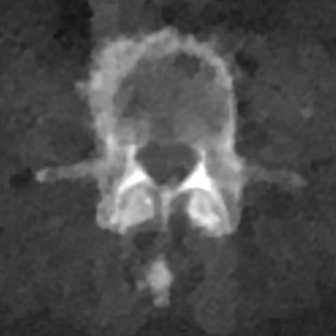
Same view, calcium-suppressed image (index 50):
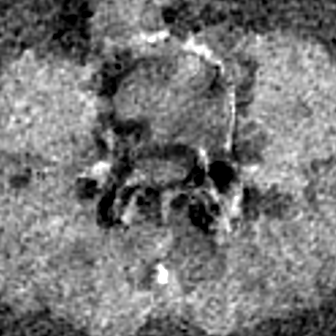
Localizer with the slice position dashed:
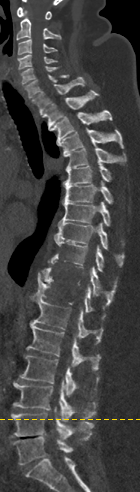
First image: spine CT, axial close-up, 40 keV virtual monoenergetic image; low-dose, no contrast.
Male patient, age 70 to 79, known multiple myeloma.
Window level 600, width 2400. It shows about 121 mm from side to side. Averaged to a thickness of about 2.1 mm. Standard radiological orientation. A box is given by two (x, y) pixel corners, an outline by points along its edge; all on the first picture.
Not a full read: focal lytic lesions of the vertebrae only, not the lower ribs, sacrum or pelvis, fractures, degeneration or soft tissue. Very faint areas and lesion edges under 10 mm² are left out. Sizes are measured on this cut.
Levels in the slice: L3 and L4.
Vertebra: (37, 29)-(302, 236).
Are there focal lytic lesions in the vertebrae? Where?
Focal osteolytic lesion, 9 x 8 mm, outline (181, 53) (194, 55) (199, 60) (199, 68) (192, 76) (184, 68) (175, 66) (175, 60).
Summary: one focal osteolytic lesion.